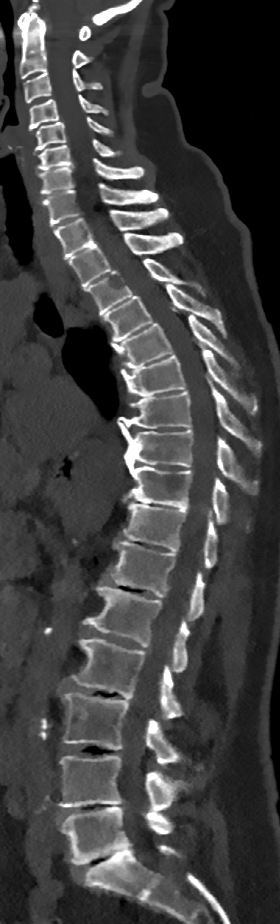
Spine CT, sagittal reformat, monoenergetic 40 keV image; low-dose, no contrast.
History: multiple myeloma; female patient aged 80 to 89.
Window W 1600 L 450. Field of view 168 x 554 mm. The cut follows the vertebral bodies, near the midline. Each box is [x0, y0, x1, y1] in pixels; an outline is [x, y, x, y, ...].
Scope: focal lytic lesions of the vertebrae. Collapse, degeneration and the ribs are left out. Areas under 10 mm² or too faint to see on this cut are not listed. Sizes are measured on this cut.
Vertebrae in view: C1 to L5.
Vertebrae:
C1: [19, 7, 89, 41]
C2: [20, 11, 88, 77]
C3: [23, 70, 102, 102]
C4: [30, 95, 108, 128]
C5: [35, 117, 111, 150]
C6: [39, 138, 118, 169]
C7: [39, 158, 144, 193]
T1: [43, 184, 156, 225]
T2: [55, 209, 167, 257]
T3: [69, 234, 181, 287]
T4: [86, 259, 184, 313]
T5: [104, 284, 225, 340]
T6: [112, 315, 224, 367]
T7: [122, 350, 256, 413]
T8: [121, 389, 259, 451]
T9: [120, 426, 239, 481]
T10: [128, 465, 227, 523]
T11: [123, 503, 217, 567]
T12: [111, 543, 203, 619]
L1: [84, 587, 189, 672]
L2: [73, 639, 181, 718]
L3: [63, 694, 179, 764]
L4: [59, 756, 186, 810]
L5: [62, 807, 172, 863]
Lesions:
- Lytic lesion, 6 by 5 mm, at [45, 107, 52, 116].
- Lytic lesion, 6 by 3 mm, at [56, 130, 61, 139].
- Lytic lesion, 7 by 4 mm, at [47, 152, 54, 162].
- Lytic lesion, 10 by 7 mm, at [109, 275, 122, 289].
- Lytic lesion, 14 by 11 mm, at [165, 474, 183, 493].
- Lytic lesion, 6 by 4 mm, at [71, 715, 77, 723].